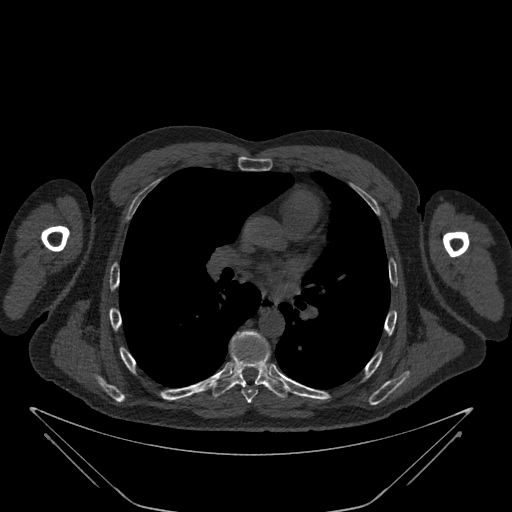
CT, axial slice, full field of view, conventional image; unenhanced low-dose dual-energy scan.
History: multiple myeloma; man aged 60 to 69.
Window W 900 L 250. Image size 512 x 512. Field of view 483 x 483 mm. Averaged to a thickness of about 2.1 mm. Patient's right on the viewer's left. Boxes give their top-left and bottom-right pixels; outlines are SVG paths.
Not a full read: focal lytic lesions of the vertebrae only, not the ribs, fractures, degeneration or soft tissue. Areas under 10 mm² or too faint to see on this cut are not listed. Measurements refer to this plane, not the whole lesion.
The slice lies in the thoracic spine.
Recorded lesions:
No lytic lesion was outlined on this cut.